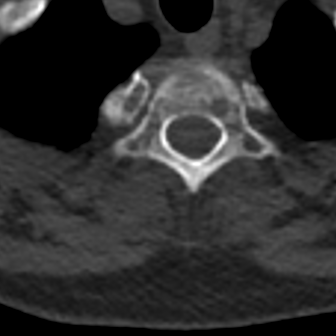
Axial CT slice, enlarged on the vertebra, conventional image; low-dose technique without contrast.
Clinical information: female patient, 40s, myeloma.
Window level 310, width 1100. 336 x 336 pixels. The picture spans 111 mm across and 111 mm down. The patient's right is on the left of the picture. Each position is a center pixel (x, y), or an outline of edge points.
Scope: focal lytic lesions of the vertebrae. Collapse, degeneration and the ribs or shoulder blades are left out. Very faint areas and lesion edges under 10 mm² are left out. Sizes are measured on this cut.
Thoracic spine.
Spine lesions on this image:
| Label | Size on this cut | Position |
|---|---|---|
| focal lytic lesion | 6 x 6 mm | center (218, 108) |